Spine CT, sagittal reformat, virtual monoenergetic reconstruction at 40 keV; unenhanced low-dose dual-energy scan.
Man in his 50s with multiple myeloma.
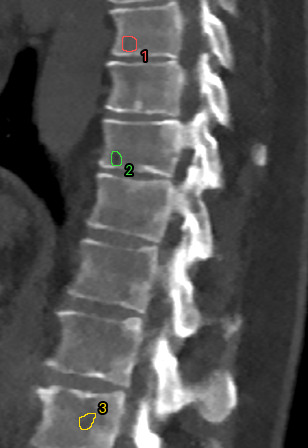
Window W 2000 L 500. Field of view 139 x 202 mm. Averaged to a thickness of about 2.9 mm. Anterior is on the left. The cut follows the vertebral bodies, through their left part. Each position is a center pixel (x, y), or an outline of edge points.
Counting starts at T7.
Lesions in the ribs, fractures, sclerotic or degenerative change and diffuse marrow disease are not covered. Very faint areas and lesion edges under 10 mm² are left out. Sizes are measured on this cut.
Vertebrae in view: T7 to L2.
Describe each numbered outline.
1. Osteolytic lesion, 7 x 6 mm, at center (129, 43).
2. Osteolytic lesion, 6 x 4 mm, at center (116, 158).
3. Osteolytic lesion, 8 x 6 mm, at center (87, 421).